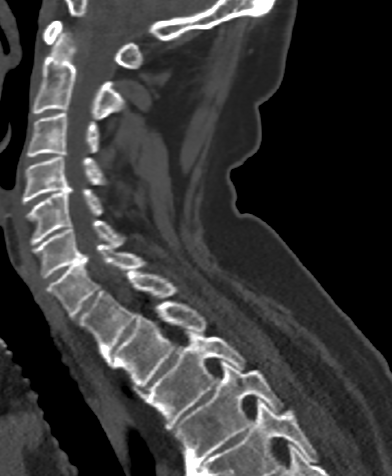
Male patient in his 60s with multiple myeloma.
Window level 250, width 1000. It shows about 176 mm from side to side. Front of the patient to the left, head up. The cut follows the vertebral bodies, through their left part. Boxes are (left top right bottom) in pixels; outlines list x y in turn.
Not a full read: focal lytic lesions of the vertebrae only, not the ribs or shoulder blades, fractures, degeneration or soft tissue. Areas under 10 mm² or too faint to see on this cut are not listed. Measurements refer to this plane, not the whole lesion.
Sagittal CT reformat of the spine, conventional reconstruction; low-dose technique without contrast.
The image shows C1 to T6.
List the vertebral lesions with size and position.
Focal osteolytic lesion, 17 mm, at (199 416 220 451).
Summary: one focal osteolytic lesion.